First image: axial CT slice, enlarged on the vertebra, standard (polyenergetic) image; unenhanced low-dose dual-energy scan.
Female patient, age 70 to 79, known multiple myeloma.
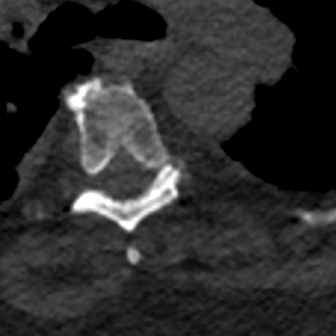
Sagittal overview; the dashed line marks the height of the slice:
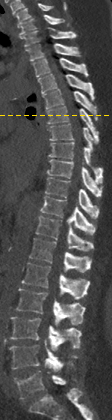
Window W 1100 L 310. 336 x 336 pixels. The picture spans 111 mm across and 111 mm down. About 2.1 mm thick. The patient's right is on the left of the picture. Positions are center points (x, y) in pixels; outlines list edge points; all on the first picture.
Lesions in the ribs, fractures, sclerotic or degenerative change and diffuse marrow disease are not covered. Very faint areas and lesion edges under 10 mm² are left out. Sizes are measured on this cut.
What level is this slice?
The slice passes through T5.
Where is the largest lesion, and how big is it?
Focal osteolytic lesion, 13 by 5 mm, outline (87, 111) (92, 111) (98, 116) (94, 121) (94, 127) (105, 135) (102, 147) (92, 141) (89, 122) (86, 118).
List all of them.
- Focal osteolytic lesion, 13 by 5 mm, outline (87, 111) (92, 111) (98, 116) (94, 121) (94, 127) (105, 135) (102, 147) (92, 141) (89, 122) (86, 118).
- Focal osteolytic lesion, 8 by 6 mm, at center (142, 134).